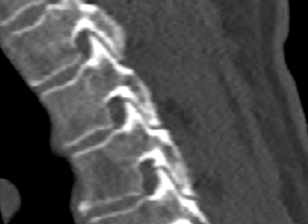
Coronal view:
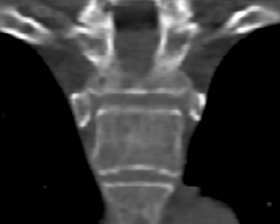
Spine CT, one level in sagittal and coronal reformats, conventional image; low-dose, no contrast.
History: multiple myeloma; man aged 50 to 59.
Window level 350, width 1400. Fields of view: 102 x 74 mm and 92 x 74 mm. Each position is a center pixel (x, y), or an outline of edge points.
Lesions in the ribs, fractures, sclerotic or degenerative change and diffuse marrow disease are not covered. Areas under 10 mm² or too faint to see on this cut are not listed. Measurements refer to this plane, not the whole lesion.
Thoracic spine.
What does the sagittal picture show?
Osteolytic lesion, partly visible, at center (4, 11). 0.5 x 0.3 cm osteolytic lesion, at center (21, 43). Osteolytic lesion, 0.9 x 0.5 cm, at center (40, 65). 0.6 x 0.2 cm osteolytic lesion, at center (68, 51). Osteolytic lesion, 1.4 x 0.7 cm, outline (73, 115) (79, 117) (87, 115) (92, 118) (99, 115) (103, 122) (88, 123) (81, 133) (67, 139) (66, 131) (69, 127) (69, 119). 1.4 x 1.2 cm osteolytic lesion, at center (109, 177).
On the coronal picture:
Osteolytic lesion, 0.8 x 0.6 cm, at center (108, 155). Osteolytic lesion, 0.6 x 0.4 cm, at center (167, 144).
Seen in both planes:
The lesion at center (84, 127) (sagittal) is the one at center (108, 155) (coronal): 12 mm front to back, 6 mm side to side, 8 mm tall.